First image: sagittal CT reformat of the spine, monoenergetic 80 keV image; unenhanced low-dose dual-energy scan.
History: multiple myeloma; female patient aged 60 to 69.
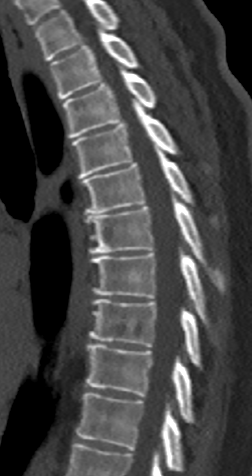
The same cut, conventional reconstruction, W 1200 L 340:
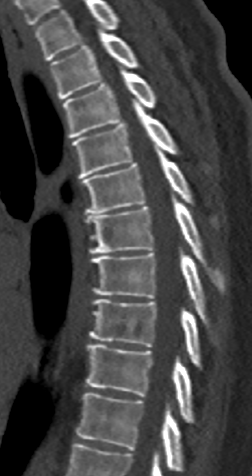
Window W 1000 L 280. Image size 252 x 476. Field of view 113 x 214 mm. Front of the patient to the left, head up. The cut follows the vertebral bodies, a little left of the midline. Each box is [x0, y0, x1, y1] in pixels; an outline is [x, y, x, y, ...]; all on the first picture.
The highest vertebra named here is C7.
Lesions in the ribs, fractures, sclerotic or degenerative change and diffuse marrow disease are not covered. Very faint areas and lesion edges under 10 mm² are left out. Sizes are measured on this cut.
The image shows C7 to T11.
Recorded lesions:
0.6 x 0.4 cm focal lytic lesion, at [103, 227, 112, 240]. 0.6 x 0.5 cm focal lytic lesion, at [115, 325, 125, 335].
In all, two focal lytic lesions on this image.